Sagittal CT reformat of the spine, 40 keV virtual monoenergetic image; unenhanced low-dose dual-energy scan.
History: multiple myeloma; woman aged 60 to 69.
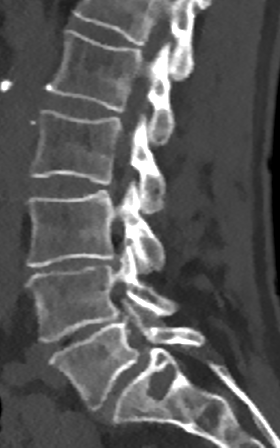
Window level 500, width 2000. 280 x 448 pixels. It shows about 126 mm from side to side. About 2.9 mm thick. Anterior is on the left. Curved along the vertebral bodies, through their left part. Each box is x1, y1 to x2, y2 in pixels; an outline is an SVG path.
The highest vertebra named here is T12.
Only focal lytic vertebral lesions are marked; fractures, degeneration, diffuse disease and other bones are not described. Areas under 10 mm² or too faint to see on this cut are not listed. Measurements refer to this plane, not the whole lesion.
Vertebrae in view: T12 to L5.
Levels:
T12: x1=75 y1=0 x2=197 y2=79; L1: x1=47 y1=31 x2=173 y2=143; L2: x1=31 y1=110 x2=165 y2=213; L3: x1=27 y1=182 x2=163 y2=269; L4: x1=27 y1=246 x2=175 y2=340; L5: x1=51 y1=323 x2=199 y2=409
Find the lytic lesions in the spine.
| Finding | Size | Location |
|---|---|---|
| lytic lesion | 6 x 6 mm | x1=85 y1=61 x2=97 y2=73 |
| lytic lesion | 8 x 4 mm | x1=51 y1=134 x2=60 y2=151 |
| lytic lesion | 5 x 4 mm | x1=98 y1=345 x2=106 y2=355 |